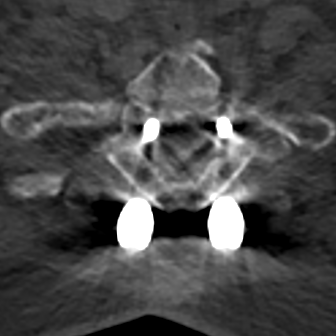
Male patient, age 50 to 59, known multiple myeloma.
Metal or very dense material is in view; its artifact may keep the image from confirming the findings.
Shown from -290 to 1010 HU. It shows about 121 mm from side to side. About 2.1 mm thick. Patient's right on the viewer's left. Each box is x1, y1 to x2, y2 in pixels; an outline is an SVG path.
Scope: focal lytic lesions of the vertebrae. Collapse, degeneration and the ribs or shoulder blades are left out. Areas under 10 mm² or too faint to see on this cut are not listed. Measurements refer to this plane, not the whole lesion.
Spine CT, axial close-up, conventional reconstruction; low-dose, no contrast.
Cervical and thoracic spine.
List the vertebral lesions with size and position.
- 10 by 4 mm osteolytic lesion, at x1=153 y1=57 x2=171 y2=83.